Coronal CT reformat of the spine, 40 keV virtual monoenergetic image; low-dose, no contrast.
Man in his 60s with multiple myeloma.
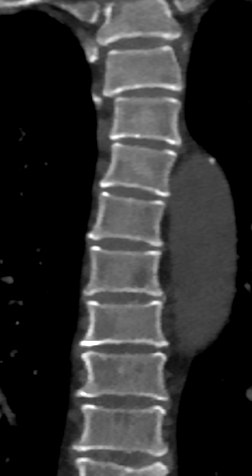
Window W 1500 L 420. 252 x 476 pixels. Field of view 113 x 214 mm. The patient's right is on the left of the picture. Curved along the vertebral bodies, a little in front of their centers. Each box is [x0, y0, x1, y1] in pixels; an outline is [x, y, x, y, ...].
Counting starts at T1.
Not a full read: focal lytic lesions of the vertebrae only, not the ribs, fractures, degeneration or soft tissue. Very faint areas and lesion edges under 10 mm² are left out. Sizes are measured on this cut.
Vertebrae in view: T1 to T10.
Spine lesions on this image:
| Label | Size on this cut | Position |
|---|---|---|
| osteolytic lesion | 5 mm | [112, 6, 119, 15] |
| osteolytic lesion | 15 mm | [132, 261, 152, 286] |